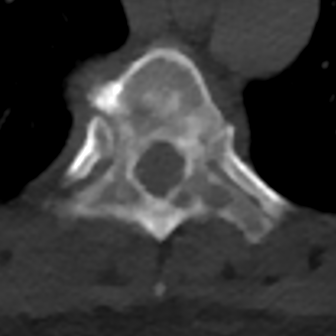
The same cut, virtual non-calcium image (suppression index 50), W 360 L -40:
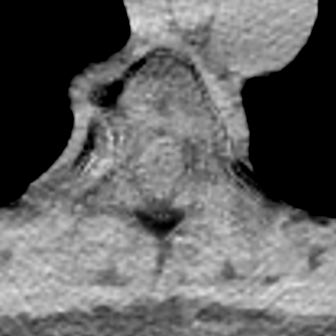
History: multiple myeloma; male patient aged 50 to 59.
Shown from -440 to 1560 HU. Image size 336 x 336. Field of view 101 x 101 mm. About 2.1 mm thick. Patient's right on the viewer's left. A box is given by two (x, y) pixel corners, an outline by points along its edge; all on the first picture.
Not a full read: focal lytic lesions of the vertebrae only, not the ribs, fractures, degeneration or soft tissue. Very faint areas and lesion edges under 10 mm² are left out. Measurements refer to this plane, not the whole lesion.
First image: axial CT slice, enlarged on the vertebra, virtual monoenergetic reconstruction at 40 keV; unenhanced low-dose dual-energy scan.
Thoracic spine.
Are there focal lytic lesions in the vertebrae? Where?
No lytic lesion was outlined on this cut.